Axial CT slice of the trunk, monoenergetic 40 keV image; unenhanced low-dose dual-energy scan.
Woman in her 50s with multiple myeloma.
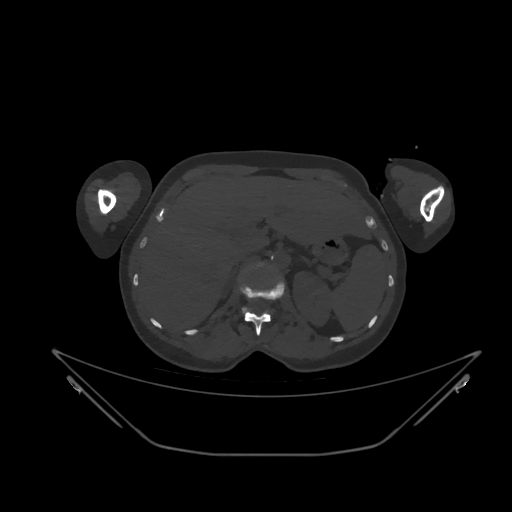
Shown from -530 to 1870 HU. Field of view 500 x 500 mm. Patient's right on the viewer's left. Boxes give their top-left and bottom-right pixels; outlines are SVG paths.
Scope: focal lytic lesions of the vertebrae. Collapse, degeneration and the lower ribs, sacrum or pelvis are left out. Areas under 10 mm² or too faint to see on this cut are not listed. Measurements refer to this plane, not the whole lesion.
Region: lumbar spine.
The slice passes through L1.
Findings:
No lytic lesion was outlined on this cut.